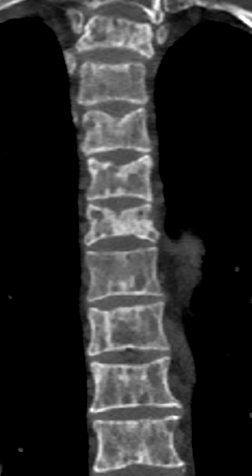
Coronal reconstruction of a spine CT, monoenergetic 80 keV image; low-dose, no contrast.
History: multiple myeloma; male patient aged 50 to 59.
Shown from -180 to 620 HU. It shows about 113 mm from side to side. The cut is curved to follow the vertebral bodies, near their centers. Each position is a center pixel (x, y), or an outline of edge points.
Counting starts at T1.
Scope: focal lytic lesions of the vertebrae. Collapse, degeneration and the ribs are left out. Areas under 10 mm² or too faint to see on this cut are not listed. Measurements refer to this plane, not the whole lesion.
Levels shown: T1 to T10.
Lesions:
1.4 x 0.7 cm focal osteolytic lesion, seen as 2 separate areas, of which the first was measured, center (130, 12) and center (140, 3). 0.8 x 0.5 cm focal osteolytic lesion, at center (98, 34). 0.5 x 0.3 cm focal osteolytic lesion, at center (89, 125). Focal osteolytic lesion, 0.9 x 0.4 cm, at center (135, 130). Focal osteolytic lesion, 1.6 x 1.1 cm, at center (106, 179). 0.6 x 0.5 cm focal osteolytic lesion, at center (134, 179). Focal osteolytic lesion, 0.6 x 0.4 cm, at center (97, 215). 0.7 x 0.4 cm focal osteolytic lesion, at center (139, 281). 1.9 x 1.1 cm focal osteolytic lesion, at center (130, 333). Focal osteolytic lesion, 0.7 x 0.4 cm, at center (153, 323). Focal osteolytic lesion, 1.0 x 0.6 cm, seen as 3 separate areas, of which the first was measured, center (153, 374), center (142, 398) and center (126, 399). 0.6 x 0.5 cm focal osteolytic lesion, at center (110, 449). 0.6 x 0.5 cm focal osteolytic lesion, seen as 2 separate areas, of which the first was measured, center (171, 426) and center (153, 440).
Total: 13 focal osteolytic lesions. The largest measures 1.9 x 1.1 cm.